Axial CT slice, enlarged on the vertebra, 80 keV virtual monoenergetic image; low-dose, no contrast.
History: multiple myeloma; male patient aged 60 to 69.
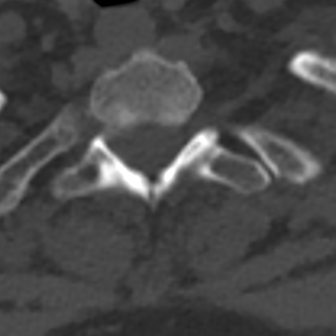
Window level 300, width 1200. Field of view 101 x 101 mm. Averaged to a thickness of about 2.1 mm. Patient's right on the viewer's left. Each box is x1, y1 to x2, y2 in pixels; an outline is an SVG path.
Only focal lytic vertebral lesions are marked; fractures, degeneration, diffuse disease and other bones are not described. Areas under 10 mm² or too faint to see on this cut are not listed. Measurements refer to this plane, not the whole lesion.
Thoracic spine.
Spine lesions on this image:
Focal osteolytic lesion, 4 by 3 mm, at x1=81 y1=168 x2=93 y2=178.